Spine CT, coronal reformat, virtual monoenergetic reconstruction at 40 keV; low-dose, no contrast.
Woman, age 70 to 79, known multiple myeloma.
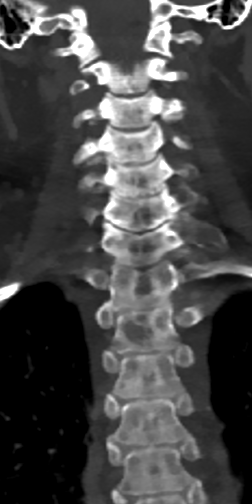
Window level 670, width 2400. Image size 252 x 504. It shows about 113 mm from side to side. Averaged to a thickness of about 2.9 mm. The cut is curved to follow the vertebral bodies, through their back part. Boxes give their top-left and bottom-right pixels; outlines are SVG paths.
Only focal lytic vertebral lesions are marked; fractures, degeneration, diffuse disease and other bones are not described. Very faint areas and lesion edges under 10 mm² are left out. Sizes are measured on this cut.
Vertebrae in view: C1 to T6.
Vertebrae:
C1: x1=54 y1=23 x2=201 y2=68; C2: x1=71 y1=58 x2=186 y2=94; C3: x1=74 y1=91 x2=184 y2=126; C4: x1=74 y1=114 x2=190 y2=162; C5: x1=80 y1=155 x2=196 y2=196; C6: x1=83 y1=186 x2=205 y2=229; C7: x1=86 y1=217 x2=226 y2=264; T1: x1=109 y1=262 x2=178 y2=308; T2: x1=112 y1=303 x2=178 y2=352; T3: x1=113 y1=353 x2=181 y2=398; T4: x1=113 y1=400 x2=185 y2=444; T5: x1=119 y1=448 x2=190 y2=494; T6: x1=135 y1=496 x2=186 y2=503
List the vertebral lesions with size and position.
Focal lytic lesion, 1.2 x 0.8 cm, outline M128 321H131L142 328L144 332L139 344L129 340L124 332V325Z.
Summary: one focal lytic lesion.